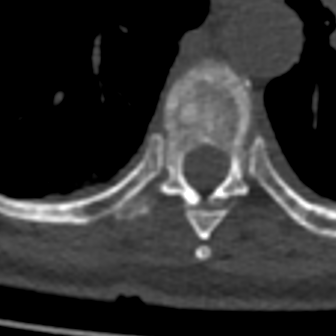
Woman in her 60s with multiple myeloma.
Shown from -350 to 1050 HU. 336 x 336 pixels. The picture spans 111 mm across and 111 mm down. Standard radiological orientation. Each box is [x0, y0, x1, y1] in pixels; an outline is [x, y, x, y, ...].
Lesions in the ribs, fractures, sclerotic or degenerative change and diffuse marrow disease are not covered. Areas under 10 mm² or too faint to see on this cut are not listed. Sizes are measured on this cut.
Axial CT slice, enlarged on the vertebra, standard (polyenergetic) image; low-dose, no contrast.
The slice lies in the thoracic spine.
Levels in the slice: T6 and T7.
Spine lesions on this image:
No lytic lesion is recorded on this cut.